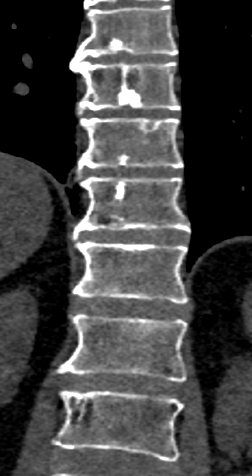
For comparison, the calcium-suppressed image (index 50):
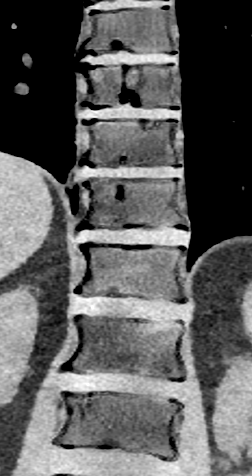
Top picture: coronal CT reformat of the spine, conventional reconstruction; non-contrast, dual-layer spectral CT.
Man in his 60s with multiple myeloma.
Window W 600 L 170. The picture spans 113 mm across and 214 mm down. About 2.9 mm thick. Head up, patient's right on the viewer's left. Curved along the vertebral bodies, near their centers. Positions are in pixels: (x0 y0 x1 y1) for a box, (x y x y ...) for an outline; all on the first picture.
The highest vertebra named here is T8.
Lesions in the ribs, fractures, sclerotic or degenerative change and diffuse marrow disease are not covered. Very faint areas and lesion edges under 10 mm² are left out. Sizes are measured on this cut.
Levels shown: T8 to L2.
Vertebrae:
T8: (72 6 177 63)
T9: (71 62 179 109)
T10: (78 118 181 167)
T11: (74 178 189 234)
T12: (74 242 188 302)
L1: (57 315 186 381)
L2: (53 392 181 460)
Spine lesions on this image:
Focal lytic lesion, 5 x 4 mm, at (94 71 103 81). Focal lytic lesion, 6 x 4 mm, at (98 214 110 223). 10 x 4 mm focal lytic lesion, seen as 2 separate areas, of which the first was measured, (83 404 92 425) and (72 410 78 423).
In all, three focal lytic lesions on this image. Largest: 10 x 4 mm.